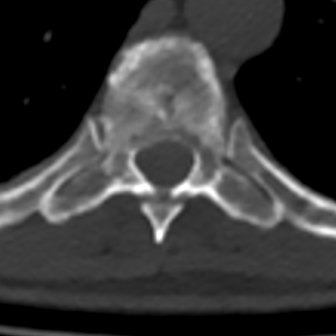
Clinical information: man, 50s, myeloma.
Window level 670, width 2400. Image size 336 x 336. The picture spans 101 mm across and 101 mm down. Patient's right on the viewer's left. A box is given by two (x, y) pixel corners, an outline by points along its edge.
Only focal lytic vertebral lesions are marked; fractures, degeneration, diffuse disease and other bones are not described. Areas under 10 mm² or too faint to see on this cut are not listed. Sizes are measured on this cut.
Spine CT, axial close-up, virtual monoenergetic reconstruction at 40 keV; unenhanced low-dose dual-energy scan.
The slice lies in the thoracic spine.
Levels in the slice: T6 and T7.
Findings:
Focal lytic lesion, 7 x 3 mm, at (178, 128)-(198, 144).